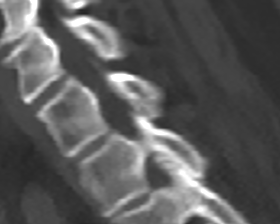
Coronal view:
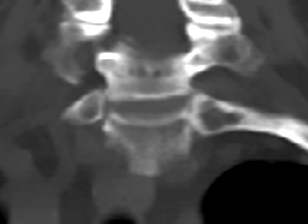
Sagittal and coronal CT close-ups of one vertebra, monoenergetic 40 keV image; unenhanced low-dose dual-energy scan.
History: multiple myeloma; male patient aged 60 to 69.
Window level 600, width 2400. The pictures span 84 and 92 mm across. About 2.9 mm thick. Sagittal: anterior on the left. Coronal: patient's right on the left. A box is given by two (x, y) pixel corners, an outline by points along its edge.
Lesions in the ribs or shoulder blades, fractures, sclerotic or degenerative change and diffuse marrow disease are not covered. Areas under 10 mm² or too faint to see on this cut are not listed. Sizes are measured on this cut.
The pictures show the cervical and thoracic spine.
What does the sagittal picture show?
6 x 5 mm osteolytic lesion, at (51, 103)-(68, 123). Osteolytic lesion, 5 x 4 mm, at (62, 133)-(75, 146).
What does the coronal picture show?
Osteolytic lesion, 8 x 5 mm, outline (179, 120) (183, 123) (179, 134) (174, 138) (165, 138) (159, 130) (160, 126) (171, 125).
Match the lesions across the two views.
Sagittal (51, 103)-(68, 123) matches coronal (159, 120)-(183, 138); AP 5 mm, transverse 7 mm, craniocaudal 6 mm.